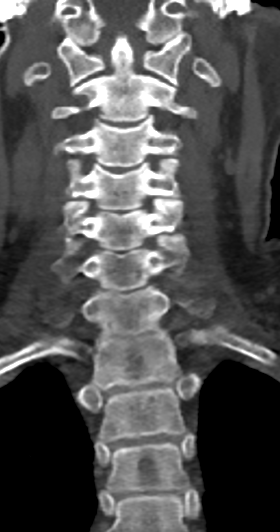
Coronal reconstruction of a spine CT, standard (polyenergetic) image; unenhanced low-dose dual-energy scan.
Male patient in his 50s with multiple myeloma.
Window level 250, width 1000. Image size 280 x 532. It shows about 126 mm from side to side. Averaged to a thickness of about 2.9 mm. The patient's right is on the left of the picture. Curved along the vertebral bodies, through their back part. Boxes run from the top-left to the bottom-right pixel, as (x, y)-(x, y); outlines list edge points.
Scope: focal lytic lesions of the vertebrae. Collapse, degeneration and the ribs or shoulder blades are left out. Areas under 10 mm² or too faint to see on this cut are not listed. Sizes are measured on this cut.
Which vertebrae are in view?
The image shows C1 to T4.
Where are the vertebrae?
C1: (25, 32)-(221, 85)
C2: (53, 36)-(197, 122)
C3: (55, 116)-(180, 166)
C4: (64, 159)-(178, 208)
C5: (64, 198)-(182, 248)
C6: (53, 234)-(189, 290)
C7: (81, 287)-(212, 334)
T1: (93, 327)-(178, 388)
T2: (101, 388)-(184, 440)
T3: (107, 444)-(186, 490)
T4: (107, 496)-(188, 531)
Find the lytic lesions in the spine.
Focal osteolytic lesion, 10 by 8 mm, at (137, 457)-(154, 477).